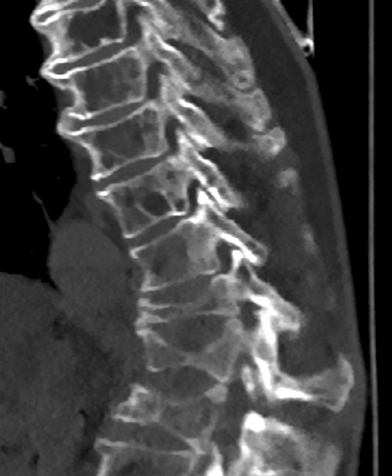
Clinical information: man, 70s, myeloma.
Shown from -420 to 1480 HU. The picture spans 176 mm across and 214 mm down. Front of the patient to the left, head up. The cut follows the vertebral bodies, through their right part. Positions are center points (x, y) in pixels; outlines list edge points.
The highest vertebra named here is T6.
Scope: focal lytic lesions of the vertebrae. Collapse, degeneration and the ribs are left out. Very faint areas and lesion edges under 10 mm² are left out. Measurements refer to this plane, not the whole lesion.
Spine CT, sagittal reformat, monoenergetic 40 keV image; non-contrast, dual-layer spectral CT.
Vertebrae in view: T6 to L3.
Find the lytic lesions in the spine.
[{"label": "focal lytic lesion", "size": "partly shown", "location": "outline (107, 0) (114, 0) (114, 9) (119, 19) (117, 36) (104, 35) (97, 45) (87, 45) (81, 42) (81, 47) (77, 51) (73, 50) (74, 39) (66, 35) (74, 16) (77, 13) (86, 14) (98, 10) (107, 3)"},
{"label": "focal lytic lesion", "size": "20 x 15 mm", "location": "center (95, 89)"},
{"label": "focal lytic lesion", "size": "18 x 13 mm", "location": "outline (108, 129) (115, 130) (114, 138) (116, 140) (122, 140) (125, 143) (125, 149) (123, 151) (110, 149) (108, 152) (114, 157) (114, 160) (112, 165) (106, 167) (102, 162) (104, 154) (102, 149) (96, 145) (95, 138) (99, 131)"},
{"label": "focal lytic lesion", "size": "12 x 8 mm", "location": "center (142, 135)"},
{"label": "focal lytic lesion", "size": "30 x 18 mm", "location": "outline (141, 185) (144, 185) (152, 192) (160, 194) (167, 201) (183, 201) (184, 204) (179, 210) (173, 203) (170, 203) (168, 209) (162, 214) (152, 214) (137, 202) (133, 206) (148, 220) (145, 222) (133, 220) (131, 227) (127, 228) (124, 222) (124, 210) (127, 208) (118, 198) (126, 193) (126, 188) (134, 192)"},
{"label": "focal lytic lesion", "size": "11 x 7 mm", "location": "center (158, 261)"},
{"label": "focal lytic lesion", "size": "8 x 4 mm", "location": "center (207, 304)"},
{"label": "focal lytic lesion", "size": "partly shown", "location": "outline (131, 462) (138, 464) (142, 471) (171, 473) (170, 475) (115, 475) (123, 466)"}]